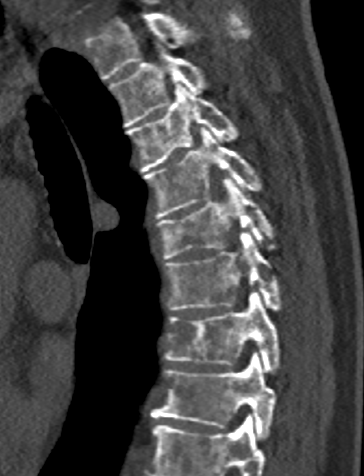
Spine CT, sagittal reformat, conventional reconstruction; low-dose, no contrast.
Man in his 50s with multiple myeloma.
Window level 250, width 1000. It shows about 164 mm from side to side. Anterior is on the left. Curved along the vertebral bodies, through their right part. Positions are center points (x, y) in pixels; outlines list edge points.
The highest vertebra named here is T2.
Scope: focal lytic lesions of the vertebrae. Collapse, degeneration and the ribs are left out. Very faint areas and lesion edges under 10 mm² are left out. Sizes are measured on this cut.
Vertebrae in view: T2 to T10.
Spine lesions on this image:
Partly shown lytic lesion, in 3 parts, outline (22, 0) (120, 0) (117, 11) (120, 17) (114, 18) (112, 25) (102, 26) (98, 34) (92, 34) (89, 29) (82, 32) (80, 41) (85, 50) (96, 53) (88, 59) (55, 45) (46, 34) (36, 30) (19, 7), center (111, 58) and center (95, 68). Lytic lesion, 8 x 4 mm, at center (126, 90). 4 x 3 mm lytic lesion, at center (146, 131). 8 x 6 mm lytic lesion, at center (171, 173). 12 x 6 mm lytic lesion, at center (190, 241). 6 x 3 mm lytic lesion, at center (193, 289). Lytic lesion, 11 x 5 mm, at center (224, 295). 14 x 11 mm lytic lesion, in 2 parts (size of the first), outline (179, 320) (187, 321) (195, 330) (191, 336) (191, 343) (175, 350) (176, 334) (170, 330) (170, 326) and outline (207, 323) (217, 328) (217, 335) (213, 338) (217, 340) (217, 343) (213, 346) (216, 348) (213, 351) (215, 353) (215, 358) (212, 360) (207, 357) (207, 349) (213, 346) (211, 340) (205, 338). Lytic lesion, 5 x 4 mm, at center (227, 323). 17 x 9 mm lytic lesion, outline (177, 385) (191, 387) (194, 392) (191, 399) (197, 404) (197, 416) (187, 415) (195, 408) (192, 404) (189, 404) (186, 409) (181, 409) (179, 407) (184, 402) (175, 393) (175, 387). Partly shown lytic lesion, in 2 parts, center (186, 466) and center (177, 451). 6 x 5 mm lytic lesion, at center (204, 442).
In all, twelve lytic lesions on this image.